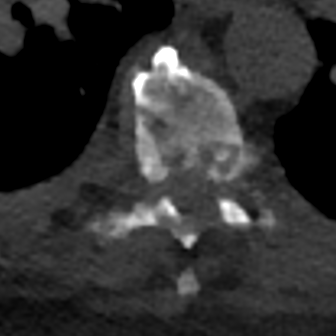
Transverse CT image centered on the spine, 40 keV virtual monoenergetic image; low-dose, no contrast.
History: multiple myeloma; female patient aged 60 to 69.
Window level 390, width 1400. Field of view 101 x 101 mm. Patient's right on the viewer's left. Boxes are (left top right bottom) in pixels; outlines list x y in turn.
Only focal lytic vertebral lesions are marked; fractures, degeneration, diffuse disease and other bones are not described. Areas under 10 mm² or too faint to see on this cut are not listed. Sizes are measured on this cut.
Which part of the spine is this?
Thoracic spine.
Levels in the slice: T7 and T8.
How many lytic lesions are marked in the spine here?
Four lytic lesions.
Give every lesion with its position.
- Lytic lesion, 8 mm, seen as 2 separate areas, of which the first was measured, (171 87 193 110) and (145 82 164 96).
- Lytic lesion, 8 mm, at (148 118 167 140).
- Lytic lesion, 7 mm, at (161 154 183 166).
- Lytic lesion, 13 mm, outline (215 141 233 144 238 148 235 162 228 172 220 171 220 165 230 154 223 146 213 152 214 162 209 168 202 169 197 147 200 144 211 147).